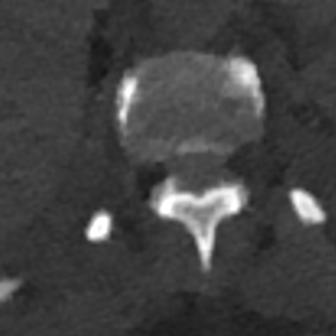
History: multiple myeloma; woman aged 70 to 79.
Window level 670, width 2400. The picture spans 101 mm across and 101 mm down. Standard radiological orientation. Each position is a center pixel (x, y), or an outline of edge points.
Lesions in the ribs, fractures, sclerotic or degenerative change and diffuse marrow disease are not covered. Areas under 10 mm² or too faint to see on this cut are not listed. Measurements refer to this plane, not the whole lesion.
Axial CT slice, enlarged on the vertebra, 40 keV virtual monoenergetic image; low-dose technique without contrast.
Thoracic spine.
Findings:
No lytic lesion is recorded on this cut.